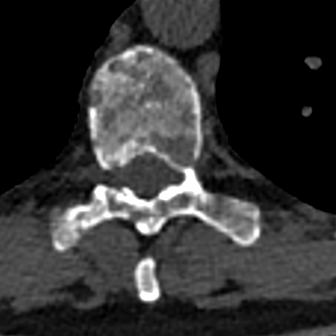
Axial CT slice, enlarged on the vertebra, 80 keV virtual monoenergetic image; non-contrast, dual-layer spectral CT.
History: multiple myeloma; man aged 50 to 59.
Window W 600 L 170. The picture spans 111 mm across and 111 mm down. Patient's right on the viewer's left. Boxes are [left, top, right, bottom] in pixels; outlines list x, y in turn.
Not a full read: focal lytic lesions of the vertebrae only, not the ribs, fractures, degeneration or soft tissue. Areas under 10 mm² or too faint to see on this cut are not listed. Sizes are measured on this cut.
Thoracic spine.
Levels in the slice: T9 and T10.
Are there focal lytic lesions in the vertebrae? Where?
- Focal lytic lesion, 6 mm, at [91, 90, 102, 106].
- Focal lytic lesion, 12 mm, seen as 3 separate areas, of which the first was measured, outline [156, 73, 172, 90, 172, 97, 161, 101, 139, 103, 138, 100, 150, 90, 150, 76], [111, 63, 140, 80] and [106, 108, 116, 123].
- Focal lytic lesion, 17 mm, seen as 2 separate areas, of which the first was measured, outline [152, 134, 159, 134, 163, 137, 174, 137, 179, 134, 192, 140, 193, 162, 185, 166, 172, 160, 167, 152, 160, 151, 150, 141] and [181, 109, 190, 124].